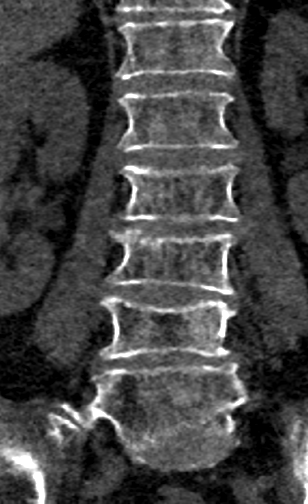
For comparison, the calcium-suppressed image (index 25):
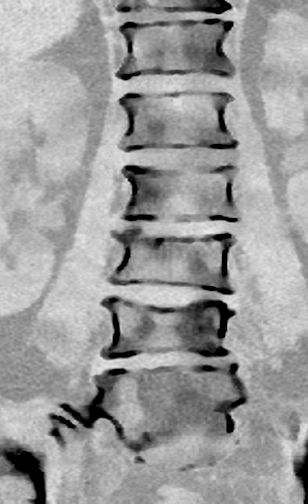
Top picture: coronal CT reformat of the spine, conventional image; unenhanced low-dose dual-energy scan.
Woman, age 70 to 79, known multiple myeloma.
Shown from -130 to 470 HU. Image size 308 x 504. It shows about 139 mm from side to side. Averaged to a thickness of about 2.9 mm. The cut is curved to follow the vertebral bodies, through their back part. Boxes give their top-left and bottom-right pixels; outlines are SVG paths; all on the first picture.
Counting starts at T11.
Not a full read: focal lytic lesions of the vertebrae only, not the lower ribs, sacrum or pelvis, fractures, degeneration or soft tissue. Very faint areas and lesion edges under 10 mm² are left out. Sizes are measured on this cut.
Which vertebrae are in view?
Vertebrae in view: T11 to L5.
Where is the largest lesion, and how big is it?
Focal osteolytic lesion, 23 x 13 mm, outline M125 376L135 378L136 390L134 395L136 402L142 409V417L137 419L130 427L122 423L113 414L123 405L122 399L118 397L121 391L119 384Z.
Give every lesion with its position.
- Focal osteolytic lesion, 9 x 3 mm, at x1=132 y1=44 x2=142 y2=62.
- Focal osteolytic lesion, 13 x 7 mm, outline M213 242H219V257L215 262V269H210L203 258L209 245Z.
- Focal osteolytic lesion, 13 x 9 mm, outline M121 307L129 308L138 315V322L131 328L128 335L119 331V309Z.
- Focal osteolytic lesion, 13 x 10 mm, outline M153 314L175 315L178 316L179 321L172 326V330L169 334L164 335L160 326L152 319Z.
- Focal osteolytic lesion, 23 x 13 mm, outline M125 376L135 378L136 390L134 395L136 402L142 409V417L137 419L130 427L122 423L113 414L123 405L122 399L118 397L121 391L119 384Z.